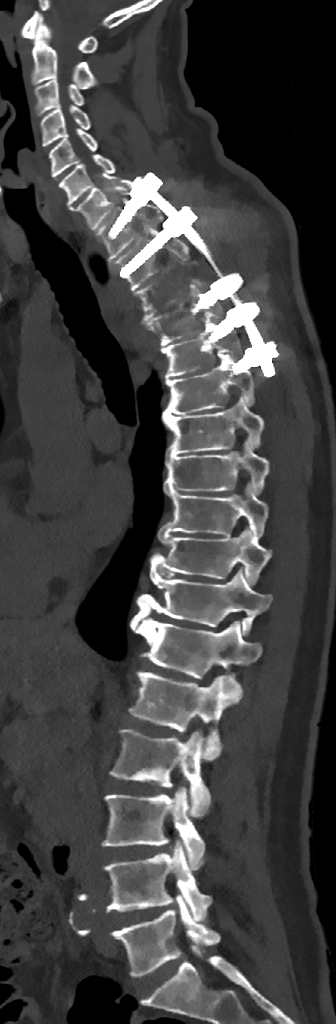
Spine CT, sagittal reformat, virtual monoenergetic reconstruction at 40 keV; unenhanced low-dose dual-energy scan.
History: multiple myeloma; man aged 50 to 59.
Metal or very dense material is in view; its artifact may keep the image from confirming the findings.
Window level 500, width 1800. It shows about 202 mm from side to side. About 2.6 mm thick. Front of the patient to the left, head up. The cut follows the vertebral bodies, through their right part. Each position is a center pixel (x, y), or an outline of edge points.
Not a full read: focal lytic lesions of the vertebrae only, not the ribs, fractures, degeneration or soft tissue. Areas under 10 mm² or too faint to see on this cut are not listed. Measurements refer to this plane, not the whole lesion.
Vertebrae in view: C1 to L5.
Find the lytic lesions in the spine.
| Finding | Size | Location |
|---|---|---|
| focal lytic lesion | 0.7 x 0.6 cm | center (62, 152) |
| focal lytic lesion | 1.0 x 0.5 cm | center (185, 426) |
| focal lytic lesion | 1.8 x 1.3 cm | center (188, 471) |
| focal lytic lesion | 0.6 x 0.4 cm | center (181, 546) |
| focal lytic lesion | 0.9 x 0.5 cm | center (226, 652) |
| focal lytic lesion | 1.4 x 1.0 cm | center (131, 811) |
| focal lytic lesion | 1.0 x 0.8 cm | center (170, 944) |